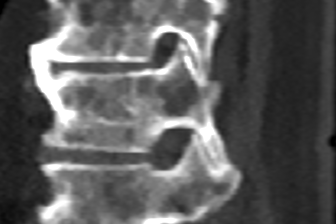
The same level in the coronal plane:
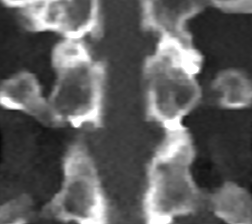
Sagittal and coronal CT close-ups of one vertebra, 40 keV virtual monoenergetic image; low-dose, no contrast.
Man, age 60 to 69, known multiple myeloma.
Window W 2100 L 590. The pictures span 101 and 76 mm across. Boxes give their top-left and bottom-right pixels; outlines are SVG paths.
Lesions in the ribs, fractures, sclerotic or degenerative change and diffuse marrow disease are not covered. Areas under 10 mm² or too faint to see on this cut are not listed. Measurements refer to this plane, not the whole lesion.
The pictures show the thoracic spine.
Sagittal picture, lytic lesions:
Focal osteolytic lesion, 4 mm, at x1=81 y1=87 x2=95 y2=98. Focal osteolytic lesion, 12 mm, at x1=165 y1=81 x2=196 y2=116.
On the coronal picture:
10 mm focal osteolytic lesion, at x1=55 y1=86 x2=86 y2=114.
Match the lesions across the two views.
The lesion at x1=165 y1=81 x2=196 y2=116 (sagittal) is the one at x1=55 y1=86 x2=86 y2=114 (coronal): 9 mm front to back, 9 mm side to side, 11 mm tall.